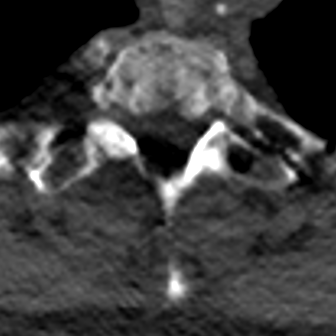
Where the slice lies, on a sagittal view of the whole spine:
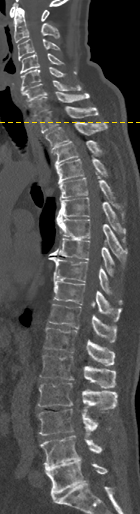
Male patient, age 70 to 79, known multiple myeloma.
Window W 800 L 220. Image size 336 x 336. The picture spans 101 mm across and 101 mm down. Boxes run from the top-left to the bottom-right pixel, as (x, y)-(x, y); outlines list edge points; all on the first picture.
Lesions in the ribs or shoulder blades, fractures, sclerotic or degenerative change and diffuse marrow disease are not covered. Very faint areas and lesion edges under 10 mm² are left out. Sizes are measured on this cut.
Top picture: axial CT slice, enlarged on the vertebra, standard (polyenergetic) image; non-contrast, dual-layer spectral CT.
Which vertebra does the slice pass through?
The slice cuts parts of T1 and T2.
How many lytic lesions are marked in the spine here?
One osteolytic lesion.
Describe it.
- Osteolytic lesion, 6 by 3 mm, at (121, 68)-(131, 88).